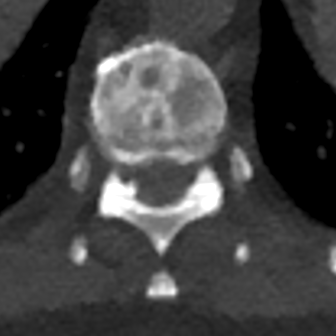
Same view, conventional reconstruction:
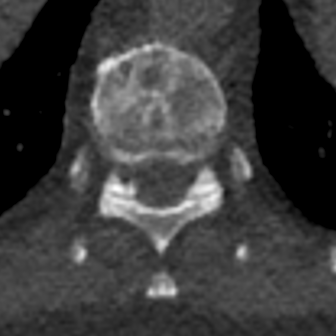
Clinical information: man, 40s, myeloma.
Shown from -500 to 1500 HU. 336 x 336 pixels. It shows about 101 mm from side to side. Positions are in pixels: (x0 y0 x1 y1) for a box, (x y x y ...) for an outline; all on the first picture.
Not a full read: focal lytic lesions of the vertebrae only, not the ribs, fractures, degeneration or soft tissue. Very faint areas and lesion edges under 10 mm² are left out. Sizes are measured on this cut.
Top picture: transverse CT image centered on the spine, monoenergetic 40 keV image; unenhanced low-dose dual-energy scan.
Region: thoracic spine.
Lesions:
| Label | Size on this cut | Position |
|---|---|---|
| lytic lesion | 6 x 5 mm | (143 68 158 86) |